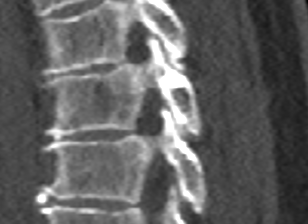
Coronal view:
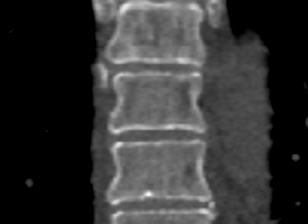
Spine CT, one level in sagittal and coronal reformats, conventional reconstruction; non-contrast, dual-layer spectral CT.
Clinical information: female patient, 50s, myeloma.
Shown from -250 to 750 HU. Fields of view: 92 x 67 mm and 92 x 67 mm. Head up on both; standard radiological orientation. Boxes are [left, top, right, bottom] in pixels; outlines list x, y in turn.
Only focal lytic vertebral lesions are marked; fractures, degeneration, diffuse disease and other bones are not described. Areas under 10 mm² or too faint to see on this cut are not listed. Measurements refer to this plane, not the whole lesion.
Region: thoracic spine.
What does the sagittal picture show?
11 x 6 mm lytic lesion, at [94, 82, 113, 117].
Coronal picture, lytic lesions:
- 11 x 3 mm lytic lesion, at [178, 82, 189, 117].
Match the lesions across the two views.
Sagittal [94, 82, 113, 117] matches coronal [178, 82, 189, 117]; AP 6 mm, transverse 3 mm, craniocaudal 11 mm.